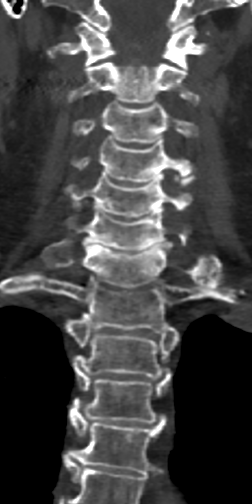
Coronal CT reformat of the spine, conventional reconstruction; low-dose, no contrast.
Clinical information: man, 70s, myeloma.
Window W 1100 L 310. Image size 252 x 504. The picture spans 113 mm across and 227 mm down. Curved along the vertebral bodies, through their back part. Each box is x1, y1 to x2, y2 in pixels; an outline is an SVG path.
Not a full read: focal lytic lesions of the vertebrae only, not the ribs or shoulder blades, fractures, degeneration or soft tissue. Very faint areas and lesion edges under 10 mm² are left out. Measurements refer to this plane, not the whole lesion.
Vertebrae in view: C1 to T5.
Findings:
| Label | Size on this cut | Position |
|---|---|---|
| focal lytic lesion | 1.4 x 0.4 cm | x1=114 y1=192 x2=145 y2=200 |
| focal lytic lesion | 0.5 x 0.4 cm | x1=145 y1=294 x2=154 y2=302 |
| focal lytic lesion | 0.7 x 0.4 cm | x1=130 y1=347 x2=139 y2=360 |